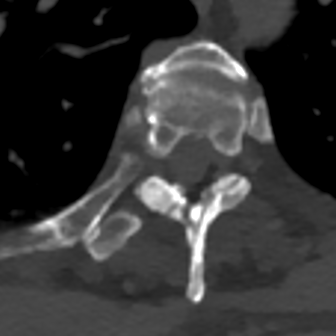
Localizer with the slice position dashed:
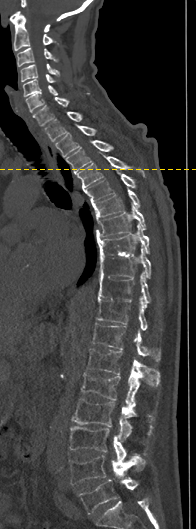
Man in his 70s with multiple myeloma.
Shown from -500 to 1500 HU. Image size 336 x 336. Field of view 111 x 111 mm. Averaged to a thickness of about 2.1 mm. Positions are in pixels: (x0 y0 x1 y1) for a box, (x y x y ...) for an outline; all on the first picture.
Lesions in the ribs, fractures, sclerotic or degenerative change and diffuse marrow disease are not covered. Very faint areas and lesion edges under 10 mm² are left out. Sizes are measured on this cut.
First image: transverse CT image centered on the spine, virtual monoenergetic reconstruction at 40 keV; unenhanced low-dose dual-energy scan.
The slice cuts parts of T3, T4 and T5.
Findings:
6 x 5 mm focal lytic lesion, at (156 126 172 142).
In all, one focal lytic lesion on this image.